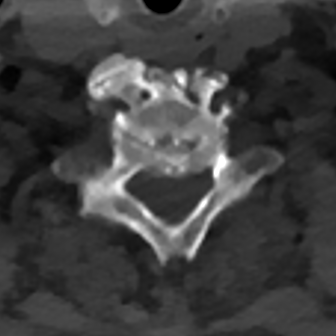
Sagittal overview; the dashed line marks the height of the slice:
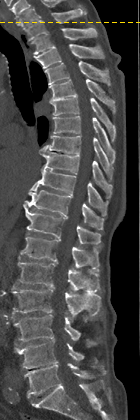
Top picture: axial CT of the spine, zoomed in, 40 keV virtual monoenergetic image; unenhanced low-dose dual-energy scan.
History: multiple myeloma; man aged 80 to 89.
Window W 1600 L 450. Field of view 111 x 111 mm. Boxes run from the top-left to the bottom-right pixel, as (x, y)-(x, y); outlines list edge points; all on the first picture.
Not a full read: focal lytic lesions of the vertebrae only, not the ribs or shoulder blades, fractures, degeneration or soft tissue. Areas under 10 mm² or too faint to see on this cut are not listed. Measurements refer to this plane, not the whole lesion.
The slice cuts parts of C6 and C7.
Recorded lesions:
No lytic lesion was outlined on this cut.